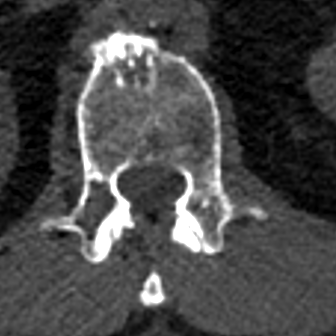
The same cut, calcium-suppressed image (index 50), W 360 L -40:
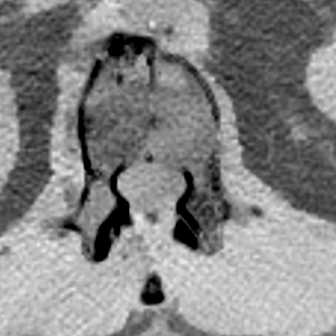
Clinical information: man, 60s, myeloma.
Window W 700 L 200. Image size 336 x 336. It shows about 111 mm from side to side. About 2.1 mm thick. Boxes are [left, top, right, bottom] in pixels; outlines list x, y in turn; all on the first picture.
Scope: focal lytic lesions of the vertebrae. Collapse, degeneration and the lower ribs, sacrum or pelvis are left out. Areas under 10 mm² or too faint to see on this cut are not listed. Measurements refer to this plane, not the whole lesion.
Top picture: axial CT of the spine, zoomed in, standard (polyenergetic) image; non-contrast, dual-layer spectral CT.
The slice lies in the thoracic and lumbar spine.
Levels in the slice: T12 and L1.
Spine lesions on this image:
- Lytic lesion, 19 by 9 mm, outline [94, 182, 104, 185, 113, 197, 113, 205, 98, 221, 92, 231, 92, 238, 88, 239, 87, 232, 79, 224, 79, 220, 84, 215, 92, 192, 90, 186]; attenuation near 40 HU.
- Lytic lesion, 9 by 7 mm, at [126, 58, 146, 82].
- Lytic lesion, 6 by 3 mm, at [147, 134, 157, 149].
- Lytic lesion, 9 by 5 mm, at [159, 69, 184, 87].